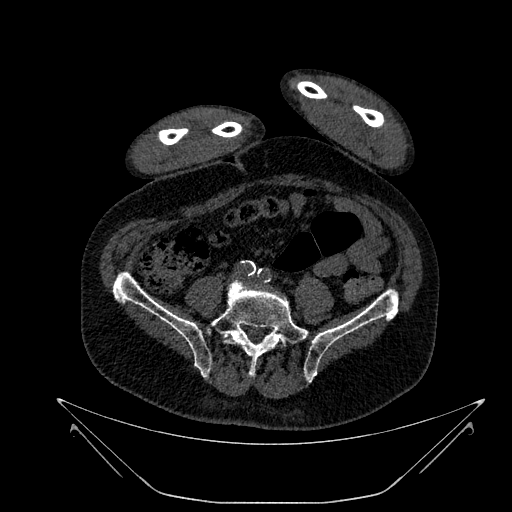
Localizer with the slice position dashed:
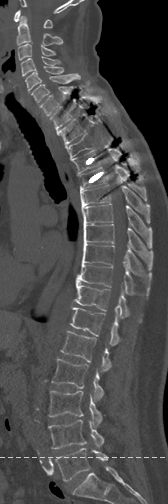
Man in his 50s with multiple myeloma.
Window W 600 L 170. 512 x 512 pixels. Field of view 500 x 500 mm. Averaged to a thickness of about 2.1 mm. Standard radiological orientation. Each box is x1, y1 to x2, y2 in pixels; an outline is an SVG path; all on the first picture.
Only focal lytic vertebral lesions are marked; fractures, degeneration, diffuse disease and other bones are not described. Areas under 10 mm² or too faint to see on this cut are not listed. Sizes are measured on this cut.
First image: axial CT slice of the trunk, conventional reconstruction; low-dose, no contrast.
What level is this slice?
The slice passes through L5.
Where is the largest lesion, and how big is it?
Focal lytic lesion, 13 mm, at x1=253 y1=321 x2=265 y2=324.
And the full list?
Focal lytic lesion, 11 mm, at x1=217 y1=319 x2=226 y2=329.
Focal lytic lesion, 13 mm, at x1=253 y1=321 x2=265 y2=324.